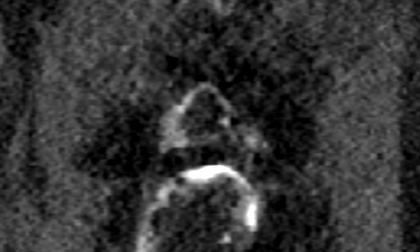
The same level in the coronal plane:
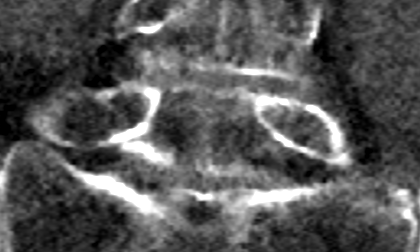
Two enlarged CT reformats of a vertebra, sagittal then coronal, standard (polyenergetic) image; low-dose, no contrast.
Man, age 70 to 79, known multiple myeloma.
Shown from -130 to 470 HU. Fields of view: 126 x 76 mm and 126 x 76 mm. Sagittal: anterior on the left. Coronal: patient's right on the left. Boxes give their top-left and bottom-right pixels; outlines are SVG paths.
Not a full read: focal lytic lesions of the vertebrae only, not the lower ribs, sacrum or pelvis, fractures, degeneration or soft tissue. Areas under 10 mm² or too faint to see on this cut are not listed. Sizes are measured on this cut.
Region: lumbar spine.
Centered on L5. Also in view: L4.
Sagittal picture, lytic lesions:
Lytic lesion, 1.5 x 1.0 cm, at x1=185 y1=94 x2=223 y2=136.
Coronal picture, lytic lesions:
Lytic lesion, partly visible, at x1=138 y1=0 x2=166 y2=20.
Lytic lesion, partly visible, at x1=284 y1=0 x2=302 y2=17.
Lytic lesion, 1.7 x 1.2 cm, at x1=63 y1=103 x2=117 y2=144.
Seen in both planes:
Sagittal x1=185 y1=94 x2=223 y2=136 matches coronal x1=63 y1=103 x2=117 y2=144; AP 12 mm, transverse 16 mm, craniocaudal 13 mm.